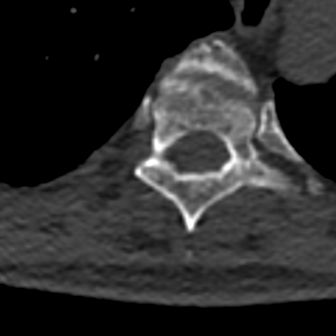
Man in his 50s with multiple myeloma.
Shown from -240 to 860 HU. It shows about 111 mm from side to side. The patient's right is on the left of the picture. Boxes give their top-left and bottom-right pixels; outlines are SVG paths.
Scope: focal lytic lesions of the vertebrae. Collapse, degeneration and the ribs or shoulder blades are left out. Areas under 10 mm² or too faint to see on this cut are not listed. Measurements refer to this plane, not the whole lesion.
Axial CT slice, enlarged on the vertebra, standard (polyenergetic) image; unenhanced low-dose dual-energy scan.
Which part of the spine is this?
Thoracic spine.
Vertebra: x1=135 y1=77 x2=294 y2=229.
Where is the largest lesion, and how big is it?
Lytic lesion, 6 mm, at x1=174 y1=92 x2=187 y2=111.
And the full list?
Lytic lesion, 6 mm, at x1=174 y1=92 x2=187 y2=111.
Lytic lesion, 5 mm, at x1=236 y1=142 x2=246 y2=156.